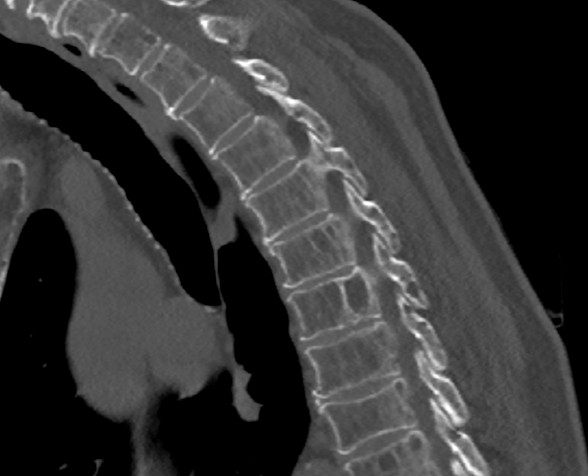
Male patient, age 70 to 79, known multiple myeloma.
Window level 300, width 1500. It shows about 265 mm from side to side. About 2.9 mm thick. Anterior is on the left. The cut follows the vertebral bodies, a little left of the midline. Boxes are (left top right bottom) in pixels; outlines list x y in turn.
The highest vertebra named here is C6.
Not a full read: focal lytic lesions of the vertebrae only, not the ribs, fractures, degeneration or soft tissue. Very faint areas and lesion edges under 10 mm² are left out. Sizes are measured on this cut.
Sagittal reconstruction of a spine CT, conventional image; unenhanced low-dose dual-energy scan.
Levels shown: C6 to T11.
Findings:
[{"label": "osteolytic lesion", "size": "7 by 5 mm", "location": "(112 31 125 44)"},
{"label": "osteolytic lesion", "size": "6 by 4 mm", "location": "(143 35 154 43)"},
{"label": "osteolytic lesion", "size": "5 by 4 mm", "location": "(155 63 163 73)"},
{"label": "osteolytic lesion", "size": "8 by 4 mm", "location": "(183 63 197 77)"},
{"label": "osteolytic lesion", "size": "16 by 7 mm", "location": "outline (197 110 202 111 202 118 208 122 215 131 215 136 212 140 208 140 200 130 198 124 190 120 190 117 193 115 192 112)", "density": "mean about 10 HU"},
{"label": "osteolytic lesion", "size": "19 by 11 mm", "location": "outline (242 145 247 146 247 149 243 152 239 164 249 164 252 168 253 173 249 180 249 185 242 183 242 178 236 170 238 168 237 163 225 156 227 150 234 146)", "density": "mean about 30 HU"},
{"label": "osteolytic lesion", "size": "6 by 5 mm", "location": "(257 134 267 146)"},
{"label": "osteolytic lesion", "size": "8 by 4 mm", "location": "seen as 2 separate areas, of which the first was measured, (296 192 307 206) and (270 207 277 217)"},
{"label": "osteolytic lesion", "size": "14 by 10 mm", "location": "seen as 2 separate areas, of which the first was measured, (311 226 334 256) and outline (283 253 286 253 290 257 299 256 304 262 306 267 302 272 297 274 297 280 292 280 289 273 289 266)", "density": "mean about 0 HU"},
{"label": "osteolytic lesion", "size": "17 by 11 mm", "location": "seen as 3 separate areas, of which the first was measured, (316 284 342 322), (344 275 367 311) and outline (301 296 306 299 308 312 317 320 314 331 310 331 307 324 303 321 305 315 298 306 298 300)", "density": "mean about -10 HU"},
{"label": "osteolytic lesion", "size": "7 by 4 mm", "location": "(409 282 417 296)"},
{"label": "osteolytic lesion", "size": "8 by 6 mm", "location": "seen as 2 separate areas, of which the first was measured, (324 372 338 387) and (326 353 336 364)"},
{"label": "osteolytic lesion", "size": "14 by 8 mm", "location": "(357 342 380 369)", "density": "mean about -10 HU"},
{"label": "osteolytic lesion", "size": "25 by 17 mm", "location": "outline (368 407 375 407 382 426 377 429 364 431 360 435 354 434 352 436 353 441 348 445 344 445 339 433 339 424 333 418 330 409 337 410 342 414 351 415 356 422 360 422 361 418 366 415)", "density": "mean about -10 HU"},
{"label": "osteolytic lesion", "size": "partly visible", "location": "seen as 2 separate areas, (353 463 373 475) and (378 454 395 469)", "density": "mean about -10 HU"},
{"label": "osteolytic lesion", "size": "6 by 4 mm", "location": "(411 438 420 451)"}]